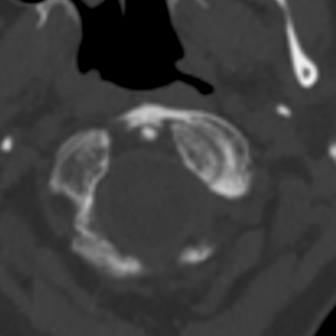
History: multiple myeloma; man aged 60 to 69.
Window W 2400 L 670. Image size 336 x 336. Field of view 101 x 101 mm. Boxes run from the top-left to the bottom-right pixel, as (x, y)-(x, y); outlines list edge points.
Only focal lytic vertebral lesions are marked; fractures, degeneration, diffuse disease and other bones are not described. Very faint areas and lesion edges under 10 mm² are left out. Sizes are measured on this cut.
Axial CT of the spine, zoomed in, conventional image; unenhanced low-dose dual-energy scan.
Level: C1.
Spine lesions on this image:
No focal lytic lesion is marked on this image.